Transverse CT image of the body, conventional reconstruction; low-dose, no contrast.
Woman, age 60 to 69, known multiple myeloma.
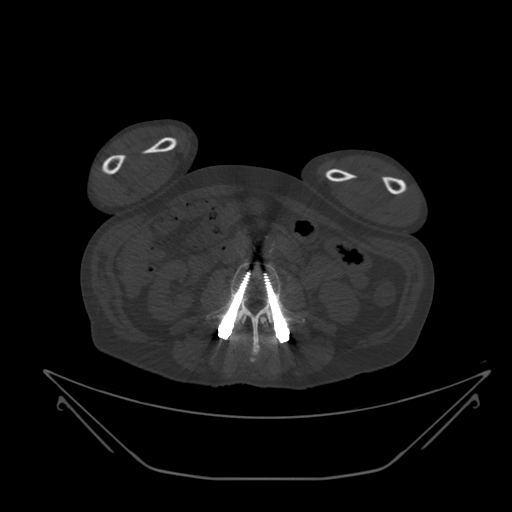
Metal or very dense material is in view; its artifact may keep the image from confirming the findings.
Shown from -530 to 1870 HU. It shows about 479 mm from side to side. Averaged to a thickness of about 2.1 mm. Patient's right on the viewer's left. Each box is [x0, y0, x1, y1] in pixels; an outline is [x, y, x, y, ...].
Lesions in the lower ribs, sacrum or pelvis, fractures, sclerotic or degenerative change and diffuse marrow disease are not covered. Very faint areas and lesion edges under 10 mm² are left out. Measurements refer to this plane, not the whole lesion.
Lumbar spine.
Vertebra: [206, 262, 304, 360].
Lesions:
No lytic lesion was outlined on this cut.